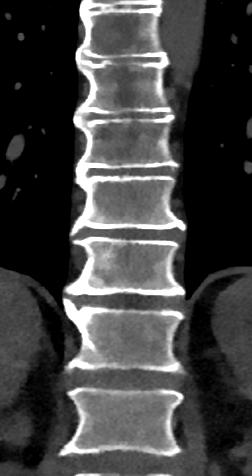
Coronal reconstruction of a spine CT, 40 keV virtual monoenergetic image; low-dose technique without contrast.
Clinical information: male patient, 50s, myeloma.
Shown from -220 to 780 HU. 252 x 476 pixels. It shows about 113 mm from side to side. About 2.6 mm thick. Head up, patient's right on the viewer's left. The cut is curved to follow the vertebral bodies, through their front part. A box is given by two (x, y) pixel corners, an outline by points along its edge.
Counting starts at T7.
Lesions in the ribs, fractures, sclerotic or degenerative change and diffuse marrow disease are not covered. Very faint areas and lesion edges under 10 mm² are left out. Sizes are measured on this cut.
The image shows T7 to L2.
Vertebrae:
T7: (82, 0)-(159, 7)
T8: (78, 9)-(165, 57)
T9: (78, 61)-(169, 113)
T10: (76, 117)-(175, 174)
T11: (73, 176)-(185, 229)
T12: (65, 238)-(183, 296)
L1: (65, 303)-(182, 371)
L2: (61, 388)-(182, 454)
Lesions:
Focal osteolytic lesion, 25 x 17 mm, outline (123, 14) (138, 17) (136, 39) (142, 42) (142, 47) (137, 50) (137, 45) (133, 44) (112, 53) (106, 53) (93, 47) (92, 27) (97, 24) (98, 18).
Focal osteolytic lesion, 19 x 10 mm, at (114, 67)-(136, 106).